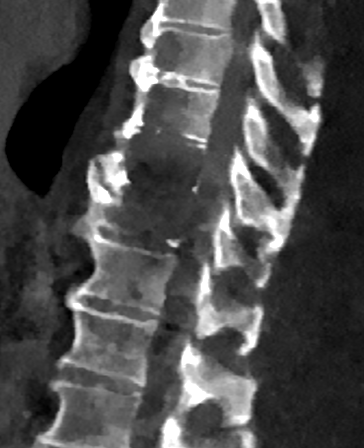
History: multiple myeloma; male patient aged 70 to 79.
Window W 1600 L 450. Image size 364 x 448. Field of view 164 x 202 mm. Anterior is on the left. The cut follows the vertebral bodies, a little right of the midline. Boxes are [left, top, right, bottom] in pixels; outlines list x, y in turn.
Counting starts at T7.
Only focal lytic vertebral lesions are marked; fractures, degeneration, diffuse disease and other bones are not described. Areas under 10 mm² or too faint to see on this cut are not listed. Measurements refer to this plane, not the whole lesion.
Spine CT, sagittal reformat, monoenergetic 40 keV image; non-contrast, dual-layer spectral CT.
Levels shown: T7 to L2.
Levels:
T7: [147, 0, 321, 96]; T8: [130, 24, 319, 151]; T9: [125, 73, 302, 203]; T10: [97, 130, 293, 245]; T11: [77, 157, 278, 287]; T12: [72, 226, 263, 354]; L1: [60, 297, 256, 424]; L2: [38, 382, 254, 447]
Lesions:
| Finding | Size | Location |
|---|---|---|
| osteolytic lesion | 18 mm | [155, 32, 182, 70] |
| osteolytic lesion | 22 mm | outline [157, 84, 175, 93, 177, 98, 182, 98, 186, 95, 188, 99, 186, 106, 174, 99, 167, 101, 161, 113, 160, 119, 162, 122, 159, 125, 148, 123, 143, 118, 147, 104, 151, 101, 147, 95, 151, 90, 151, 87] |
| osteolytic lesion | 49 mm | outline [131, 139, 183, 144, 202, 155, 191, 196, 183, 203, 182, 232, 177, 238, 147, 234, 144, 231, 152, 230, 152, 225, 132, 226, 129, 222, 126, 211, 133, 205, 124, 202, 123, 195, 131, 186, 127, 175, 135, 166, 125, 162, 125, 156, 131, 154] |
| osteolytic lesion | 10 mm | [127, 280, 141, 301] |
| osteolytic lesion | 12 mm | [140, 254, 162, 267] |